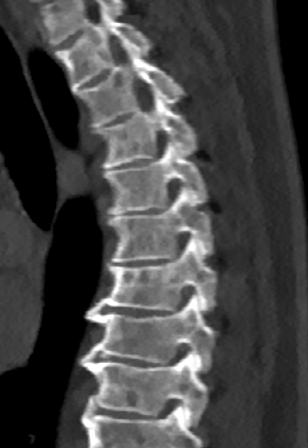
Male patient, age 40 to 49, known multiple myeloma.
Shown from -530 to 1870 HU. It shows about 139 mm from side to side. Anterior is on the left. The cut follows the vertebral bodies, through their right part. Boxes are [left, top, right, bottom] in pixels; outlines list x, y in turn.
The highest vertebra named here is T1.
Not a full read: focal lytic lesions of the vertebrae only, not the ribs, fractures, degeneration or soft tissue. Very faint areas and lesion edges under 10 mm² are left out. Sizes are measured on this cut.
Sagittal reconstruction of a spine CT, virtual monoenergetic reconstruction at 40 keV; unenhanced low-dose dual-energy scan.
Vertebrae in view: T1 to T10.
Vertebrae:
T1: [40, 0, 124, 44]
T2: [56, 9, 150, 90]
T3: [78, 47, 182, 125]
T4: [98, 96, 196, 167]
T5: [105, 143, 206, 212]
T6: [110, 187, 213, 262]
T7: [94, 238, 215, 310]
T8: [84, 295, 213, 370]
T9: [82, 352, 206, 426]
T10: [82, 406, 202, 447]
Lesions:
- 0.7 x 0.5 cm osteolytic lesion, at [114, 71, 124, 86].
- 0.8 x 0.4 cm osteolytic lesion, at [136, 239, 151, 248].
- 0.7 x 0.4 cm osteolytic lesion, at [127, 391, 135, 404].
- 0.5 x 0.3 cm osteolytic lesion, at [136, 435, 144, 444].